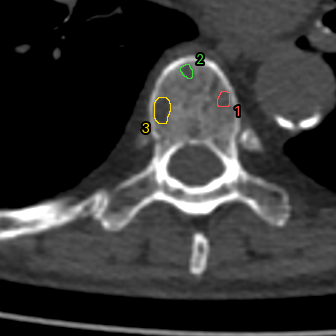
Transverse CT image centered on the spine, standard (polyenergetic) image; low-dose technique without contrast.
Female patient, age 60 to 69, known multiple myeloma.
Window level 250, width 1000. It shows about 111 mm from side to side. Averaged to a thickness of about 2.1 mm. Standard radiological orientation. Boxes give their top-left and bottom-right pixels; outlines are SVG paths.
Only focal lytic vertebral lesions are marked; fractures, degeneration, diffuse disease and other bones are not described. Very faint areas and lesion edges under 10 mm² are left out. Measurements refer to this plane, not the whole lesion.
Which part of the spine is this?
Region: thoracic spine.
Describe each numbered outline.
1. Focal lytic lesion, 0.5 x 0.3 cm, at x1=218 y1=92 x2=228 y2=105.
2. Focal lytic lesion, 0.4 x 0.3 cm, at x1=181 y1=65 x2=191 y2=77.
3. Focal lytic lesion, 0.8 x 0.5 cm, at x1=155 y1=98 x2=169 y2=122.